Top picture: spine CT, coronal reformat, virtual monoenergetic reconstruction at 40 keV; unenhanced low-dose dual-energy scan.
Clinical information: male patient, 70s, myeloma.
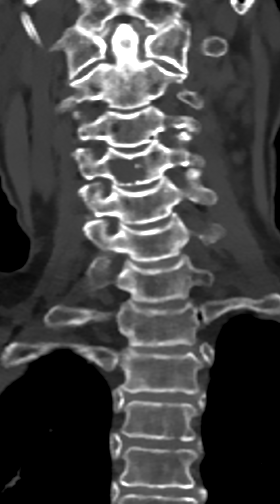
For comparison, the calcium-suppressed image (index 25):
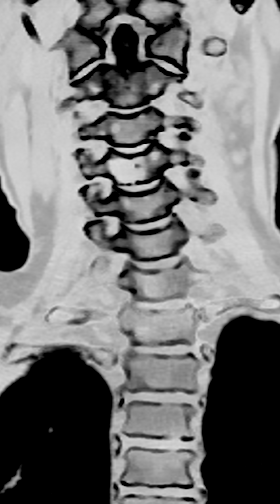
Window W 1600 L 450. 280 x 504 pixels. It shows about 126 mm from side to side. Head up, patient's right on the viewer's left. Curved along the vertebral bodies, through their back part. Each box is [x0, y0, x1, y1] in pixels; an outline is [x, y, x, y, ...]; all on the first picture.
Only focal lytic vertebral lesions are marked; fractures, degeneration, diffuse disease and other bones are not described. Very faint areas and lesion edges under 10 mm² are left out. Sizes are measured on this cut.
Levels shown: C1 to T5.
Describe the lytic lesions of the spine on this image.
- Lytic lesion, 11 mm, at [112, 122, 132, 141].
- Lytic lesion, 18 mm, at [107, 158, 144, 182].
- Lytic lesion, 15 mm, outline [144, 197, 150, 197, 158, 203, 146, 216, 141, 215, 136, 209, 126, 205, 126, 200, 128, 200, 131, 205, 136, 202, 141, 204].
- Lytic lesion, 12 mm, at [137, 237, 160, 253].
- Lytic lesion, 10 mm, at [145, 276, 165, 295].